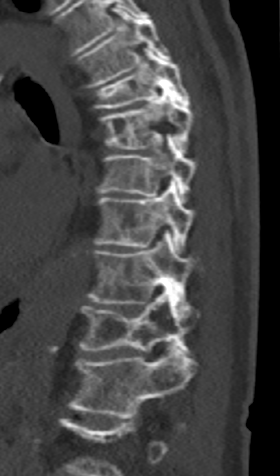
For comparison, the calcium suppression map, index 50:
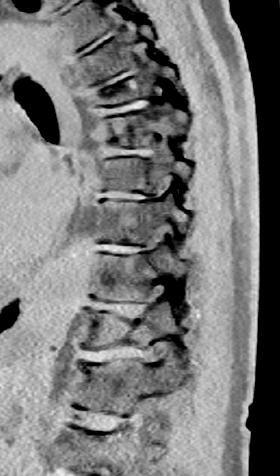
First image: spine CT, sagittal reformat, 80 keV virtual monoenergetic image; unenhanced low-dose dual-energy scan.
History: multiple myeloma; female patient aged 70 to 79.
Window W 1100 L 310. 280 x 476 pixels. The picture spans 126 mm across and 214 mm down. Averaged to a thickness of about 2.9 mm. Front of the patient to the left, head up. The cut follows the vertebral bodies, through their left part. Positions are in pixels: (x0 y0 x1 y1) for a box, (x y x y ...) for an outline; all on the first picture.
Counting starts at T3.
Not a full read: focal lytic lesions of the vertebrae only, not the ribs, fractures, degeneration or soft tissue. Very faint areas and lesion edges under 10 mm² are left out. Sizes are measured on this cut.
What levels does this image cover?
Vertebrae in view: T3 to L1.
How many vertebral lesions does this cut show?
Five osteolytic lesions.
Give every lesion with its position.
- Osteolytic lesion, 7 x 6 mm, at (112 118 124 133).
- Osteolytic lesion, 5 x 4 mm, at (136 178 144 187).
- Osteolytic lesion, 9 x 7 mm, at (121 210 137 227).
- Osteolytic lesion, 7 x 3 mm, at (125 258 131 272).
- Osteolytic lesion, 14 x 10 mm, seen as 2 separate areas, of which the first was measured, (96 318 126 340) and (134 328 150 344).